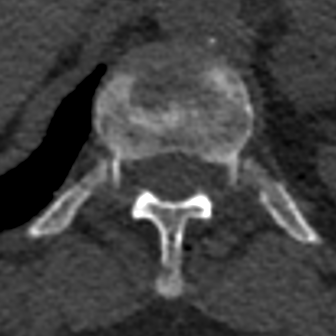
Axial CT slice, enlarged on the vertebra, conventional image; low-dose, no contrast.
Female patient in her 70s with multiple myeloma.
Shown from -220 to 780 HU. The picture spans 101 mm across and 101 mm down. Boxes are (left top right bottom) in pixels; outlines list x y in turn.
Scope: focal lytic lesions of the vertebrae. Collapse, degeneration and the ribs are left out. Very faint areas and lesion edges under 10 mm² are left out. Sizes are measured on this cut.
Thoracic spine.
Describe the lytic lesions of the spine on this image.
No lytic lesion was outlined on this cut.